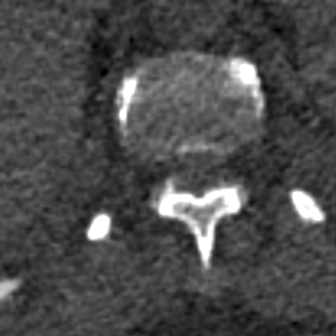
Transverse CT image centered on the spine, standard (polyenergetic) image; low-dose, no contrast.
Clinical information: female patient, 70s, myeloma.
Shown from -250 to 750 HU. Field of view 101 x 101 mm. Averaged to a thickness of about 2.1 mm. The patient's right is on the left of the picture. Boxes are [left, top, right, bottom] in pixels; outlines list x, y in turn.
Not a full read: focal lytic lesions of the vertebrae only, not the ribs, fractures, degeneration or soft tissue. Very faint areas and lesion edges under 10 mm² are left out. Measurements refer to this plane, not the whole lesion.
Thoracic spine.
Findings:
No lytic lesion is recorded on this cut.